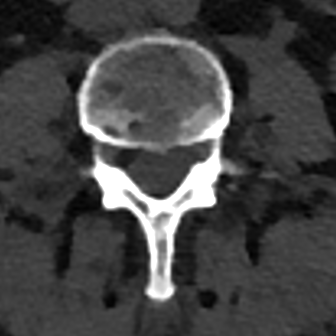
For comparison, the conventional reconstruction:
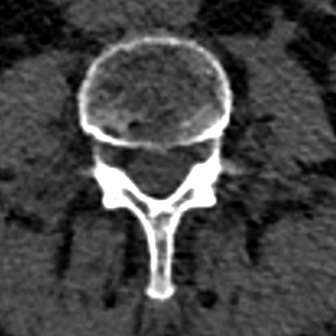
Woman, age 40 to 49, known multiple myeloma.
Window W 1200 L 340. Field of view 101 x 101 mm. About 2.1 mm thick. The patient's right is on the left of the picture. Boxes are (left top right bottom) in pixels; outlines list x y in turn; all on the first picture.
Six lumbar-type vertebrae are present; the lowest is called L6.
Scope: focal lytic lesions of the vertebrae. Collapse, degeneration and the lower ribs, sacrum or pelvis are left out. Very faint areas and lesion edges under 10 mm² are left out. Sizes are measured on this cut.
Top picture: spine CT, axial close-up, 40 keV virtual monoenergetic image; unenhanced low-dose dual-energy scan.
Region: lumbar spine.
The vertebra's cross-section is at (76 35 233 300).
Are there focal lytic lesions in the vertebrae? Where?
[{"label": "focal osteolytic lesion", "size": "6 by 4 mm", "location": "(103 80 123 95)"}]